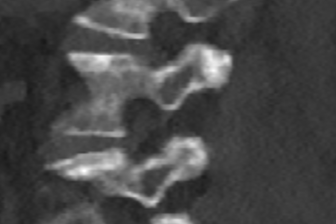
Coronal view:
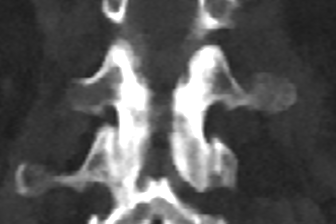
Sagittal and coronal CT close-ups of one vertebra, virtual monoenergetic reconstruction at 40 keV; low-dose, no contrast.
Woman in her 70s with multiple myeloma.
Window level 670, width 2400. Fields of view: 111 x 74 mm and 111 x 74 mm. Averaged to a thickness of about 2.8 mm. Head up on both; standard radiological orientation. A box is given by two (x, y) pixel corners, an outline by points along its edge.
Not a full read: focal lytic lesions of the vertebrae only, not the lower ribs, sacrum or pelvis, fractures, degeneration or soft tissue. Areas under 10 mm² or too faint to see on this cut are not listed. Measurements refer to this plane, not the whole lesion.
The pictures show the lumbar spine.
The pictures are centered on L2. Also in view: L1, L3 and L4.
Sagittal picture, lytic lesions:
- 7 by 4 mm focal osteolytic lesion, at (176, 66)-(192, 82).
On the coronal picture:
- 6 by 4 mm focal osteolytic lesion, at (218, 71)-(231, 89).
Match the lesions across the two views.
The lesion at (176, 66)-(192, 82) (sagittal) is the one at (218, 71)-(231, 89) (coronal): 5 mm front to back, 4 mm side to side, 6 mm tall.